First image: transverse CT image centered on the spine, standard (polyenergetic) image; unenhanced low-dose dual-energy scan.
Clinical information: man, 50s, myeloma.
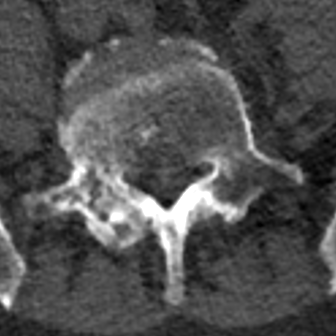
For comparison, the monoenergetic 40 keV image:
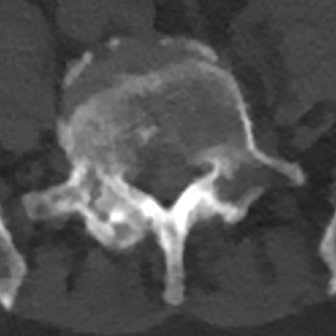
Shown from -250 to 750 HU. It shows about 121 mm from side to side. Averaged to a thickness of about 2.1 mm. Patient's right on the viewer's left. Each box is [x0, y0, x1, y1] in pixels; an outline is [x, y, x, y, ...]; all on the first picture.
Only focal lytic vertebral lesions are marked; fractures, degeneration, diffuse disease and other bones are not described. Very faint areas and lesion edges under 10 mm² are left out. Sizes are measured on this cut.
Lumbar spine.
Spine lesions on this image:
15 x 9 mm lytic lesion, at [137, 144, 179, 169].
12 x 6 mm lytic lesion, at [257, 165, 288, 187].